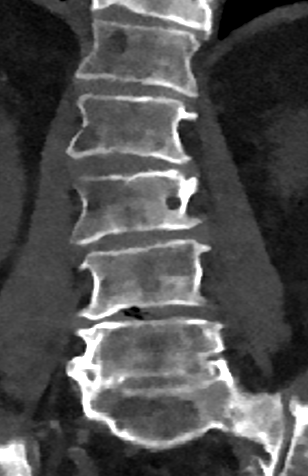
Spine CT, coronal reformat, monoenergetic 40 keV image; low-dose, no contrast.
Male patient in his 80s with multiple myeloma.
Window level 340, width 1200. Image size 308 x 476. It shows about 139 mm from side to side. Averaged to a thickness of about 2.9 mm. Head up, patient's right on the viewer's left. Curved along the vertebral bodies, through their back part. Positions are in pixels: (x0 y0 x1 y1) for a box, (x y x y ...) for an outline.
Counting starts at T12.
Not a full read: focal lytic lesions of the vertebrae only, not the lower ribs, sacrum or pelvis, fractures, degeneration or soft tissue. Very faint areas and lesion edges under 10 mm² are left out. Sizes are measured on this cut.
The image shows T12 to L5.
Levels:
T12: (92 0 210 32); L1: (77 21 198 96); L2: (68 94 195 162); L3: (72 171 198 243); L4: (81 240 208 318); L5: (68 319 223 385)
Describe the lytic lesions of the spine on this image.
11 x 10 mm lytic lesion, at (107 31 128 53).
12 x 8 mm lytic lesion, at (74 127 96 150).
10 x 6 mm lytic lesion, at (87 190 99 211).
7 x 6 mm lytic lesion, at (166 195 180 208).